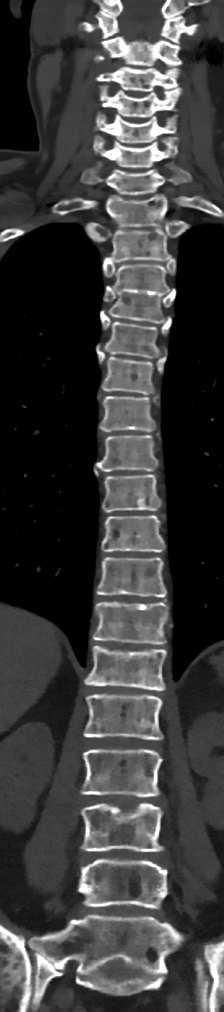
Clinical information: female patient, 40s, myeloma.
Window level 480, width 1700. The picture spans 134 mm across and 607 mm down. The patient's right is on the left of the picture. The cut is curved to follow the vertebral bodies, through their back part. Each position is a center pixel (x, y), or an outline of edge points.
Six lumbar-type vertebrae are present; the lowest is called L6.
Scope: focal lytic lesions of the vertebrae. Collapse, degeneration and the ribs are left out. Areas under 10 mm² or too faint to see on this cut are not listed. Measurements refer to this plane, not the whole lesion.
Spine CT, coronal reformat, virtual monoenergetic reconstruction at 40 keV; low-dose, no contrast.
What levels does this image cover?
The image shows C1 to L6.
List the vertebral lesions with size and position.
0.6 x 0.3 cm focal osteolytic lesion, at center (144, 84).
0.4 x 0.3 cm focal osteolytic lesion, at center (146, 103).
0.5 x 0.3 cm focal osteolytic lesion, at center (135, 131).
1.0 x 0.2 cm focal osteolytic lesion, at center (135, 188).
0.7 x 0.3 cm focal osteolytic lesion, at center (154, 203).
0.6 x 0.5 cm focal osteolytic lesion, at center (152, 236).
0.5 x 0.4 cm focal osteolytic lesion, at center (126, 300).
0.6 x 0.3 cm focal osteolytic lesion, at center (121, 331).
0.4 x 0.4 cm focal osteolytic lesion, at center (134, 377).
0.6 x 0.5 cm focal osteolytic lesion, at center (116, 462).
0.7 x 0.5 cm focal osteolytic lesion, in 2 parts (size of the first), center (147, 487) and center (146, 499).
0.8 x 0.5 cm focal osteolytic lesion, at center (115, 533).
0.7 x 0.3 cm focal osteolytic lesion, at center (133, 575).
0.6 x 0.5 cm focal osteolytic lesion, at center (150, 571).
0.6 x 0.3 cm focal osteolytic lesion, at center (122, 717).
0.4 x 0.3 cm focal osteolytic lesion, at center (123, 763).
0.7 x 0.4 cm focal osteolytic lesion, at center (148, 770).
0.5 x 0.4 cm focal osteolytic lesion, at center (97, 878).
1.4 x 0.8 cm focal osteolytic lesion, at center (134, 887).
1.4 x 0.8 cm focal osteolytic lesion, at center (71, 944).
0.9 x 0.6 cm focal osteolytic lesion, at center (151, 954).